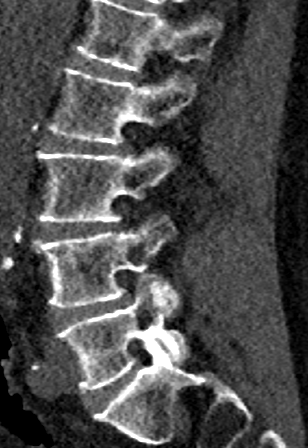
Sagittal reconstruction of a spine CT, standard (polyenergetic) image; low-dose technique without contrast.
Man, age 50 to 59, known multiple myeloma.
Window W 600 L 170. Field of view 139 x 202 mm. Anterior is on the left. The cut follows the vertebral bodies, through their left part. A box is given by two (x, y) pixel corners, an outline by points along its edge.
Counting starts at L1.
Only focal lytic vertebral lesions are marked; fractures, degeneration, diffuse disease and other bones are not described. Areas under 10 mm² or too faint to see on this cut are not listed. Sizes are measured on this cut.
The image shows L1 to L5.
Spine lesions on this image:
10 x 6 mm focal lytic lesion, at (97, 43)-(117, 55). Focal lytic lesion, 6 x 4 mm, at (127, 177)-(139, 186). 18 x 14 mm focal lytic lesion, outline (95, 247) (104, 247) (106, 252) (102, 255) (100, 261) (108, 263) (109, 265) (108, 267) (102, 267) (100, 269) (102, 283) (91, 285) (79, 271) (77, 265) (79, 262) (88, 265) (91, 264) (92, 258) (88, 255) (94, 252).
Total: three focal lytic lesions. Largest: 18 x 14 mm.